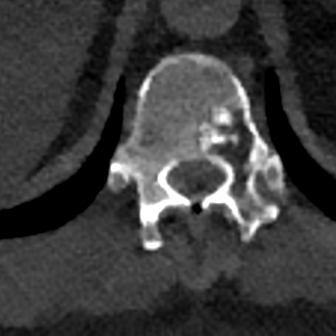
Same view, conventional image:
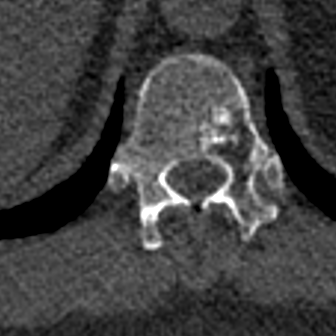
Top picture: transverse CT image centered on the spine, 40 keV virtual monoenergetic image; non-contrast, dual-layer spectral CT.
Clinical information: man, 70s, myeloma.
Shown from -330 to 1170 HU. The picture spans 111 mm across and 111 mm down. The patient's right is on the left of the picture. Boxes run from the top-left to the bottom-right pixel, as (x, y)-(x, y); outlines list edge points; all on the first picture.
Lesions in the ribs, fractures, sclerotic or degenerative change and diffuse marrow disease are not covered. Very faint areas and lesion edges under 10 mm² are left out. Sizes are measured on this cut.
Thoracic spine.
The slice passes through T12.
Vertebra: (123, 55)-(278, 249).
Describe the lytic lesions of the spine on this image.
Osteolytic lesion, 28 by 12 mm, outline (236, 111) (240, 113) (252, 137) (249, 155) (243, 162) (243, 168) (249, 176) (244, 182) (241, 196) (235, 195) (232, 191) (232, 183) (235, 180) (234, 167) (214, 149) (229, 142) (238, 141) (236, 132) (229, 134) (220, 129) (221, 126) (229, 126) (234, 122) (233, 114). Osteolytic lesion, 6 by 4 mm, at (241, 203)-(254, 219).
Total: two osteolytic lesions. Largest: 28 by 12 mm.